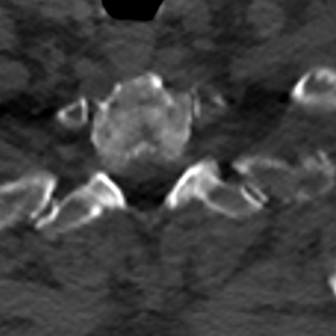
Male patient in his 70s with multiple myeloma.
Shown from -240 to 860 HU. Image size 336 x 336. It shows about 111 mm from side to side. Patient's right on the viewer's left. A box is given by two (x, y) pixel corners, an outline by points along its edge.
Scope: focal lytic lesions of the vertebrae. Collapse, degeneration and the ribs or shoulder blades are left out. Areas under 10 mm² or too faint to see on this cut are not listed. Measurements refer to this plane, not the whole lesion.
Axial CT of the spine, zoomed in, conventional reconstruction; low-dose technique without contrast.
Region: thoracic spine.
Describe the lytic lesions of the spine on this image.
[{"label": "osteolytic lesion", "size": "8 x 4 mm", "location": "(141, 126)-(158, 146)"}]